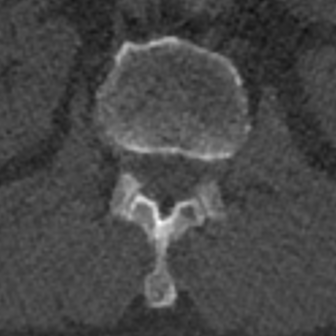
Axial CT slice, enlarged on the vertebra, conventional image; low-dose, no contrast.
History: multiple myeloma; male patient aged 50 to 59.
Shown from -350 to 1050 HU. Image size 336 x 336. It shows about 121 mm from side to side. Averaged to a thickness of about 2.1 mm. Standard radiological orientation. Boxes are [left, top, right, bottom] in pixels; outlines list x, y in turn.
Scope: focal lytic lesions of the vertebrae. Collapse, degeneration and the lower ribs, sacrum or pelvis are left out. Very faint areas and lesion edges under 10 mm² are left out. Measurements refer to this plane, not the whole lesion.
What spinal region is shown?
Region: lumbar spine.
The slice cuts parts of L1 and L2.
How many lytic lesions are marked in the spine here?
No lytic lesion was outlined on this cut.